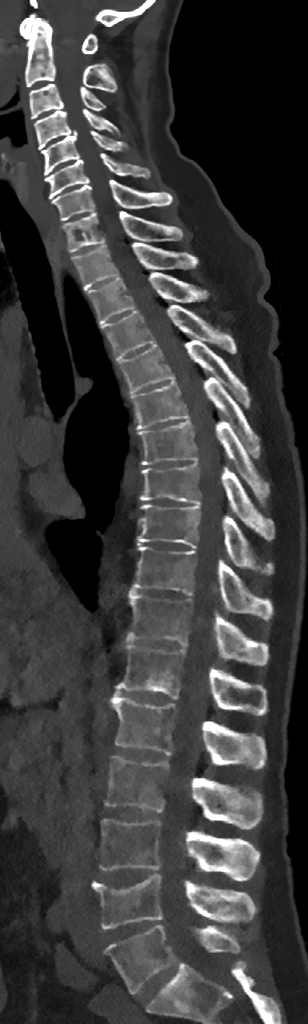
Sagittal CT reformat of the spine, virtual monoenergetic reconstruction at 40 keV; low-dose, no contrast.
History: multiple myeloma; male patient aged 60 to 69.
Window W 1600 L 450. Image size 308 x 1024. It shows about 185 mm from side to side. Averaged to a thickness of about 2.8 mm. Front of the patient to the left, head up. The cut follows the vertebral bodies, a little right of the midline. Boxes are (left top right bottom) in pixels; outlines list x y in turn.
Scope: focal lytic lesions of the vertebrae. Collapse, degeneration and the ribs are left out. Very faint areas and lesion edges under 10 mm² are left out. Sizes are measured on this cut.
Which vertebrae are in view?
The image shows C1 to L5.
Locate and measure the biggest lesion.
Osteolytic lesion, 17 x 12 mm, at (132 892 155 914).
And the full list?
Osteolytic lesion, 7 x 3 mm, seen as 2 separate areas, of which the first was measured, (31 53 35 64) and (43 46 46 56).
Osteolytic lesion, 7 x 4 mm, at (51 151 57 161).
Osteolytic lesion, 8 x 6 mm, at (55 175 67 186).
Osteolytic lesion, 9 x 6 mm, at (72 229 83 240).
Osteolytic lesion, 6 x 3 mm, at (129 671 135 679).
Osteolytic lesion, 11 x 8 mm, at (243 692 260 705).
Osteolytic lesion, 8 x 5 mm, at (211 848 221 857).
Osteolytic lesion, 17 x 12 mm, at (132 892 155 914).
Osteolytic lesion, 14 x 9 mm, at (149 941 167 961).